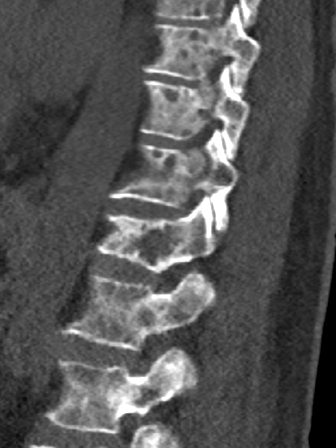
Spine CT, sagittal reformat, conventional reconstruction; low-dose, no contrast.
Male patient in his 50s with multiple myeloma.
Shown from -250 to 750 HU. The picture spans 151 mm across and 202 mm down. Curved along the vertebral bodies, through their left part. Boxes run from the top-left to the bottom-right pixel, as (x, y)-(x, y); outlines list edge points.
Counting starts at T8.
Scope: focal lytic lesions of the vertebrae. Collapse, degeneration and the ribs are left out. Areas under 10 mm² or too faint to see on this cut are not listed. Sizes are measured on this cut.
The image shows T8 to L3.
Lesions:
Lytic lesion, 5 x 4 mm, at (207, 5)-(215, 15). Lytic lesion, 4 x 3 mm, at (190, 31)-(197, 39). Lytic lesion, 7 x 5 mm, seen as 2 separate areas, of which the first was measured, (163, 89)-(178, 100) and (182, 129)-(190, 136). 5 x 3 mm lytic lesion, at (166, 157)-(173, 165). Lytic lesion, 22 x 15 mm, outline (166, 225) (171, 227) (171, 235) (180, 240) (170, 243) (169, 248) (171, 251) (167, 254) (158, 254) (155, 262) (151, 263) (141, 254) (141, 250) (136, 247) (131, 240) (133, 237) (144, 236) (151, 230) (162, 231).
In all, five lytic lesions on this image. Largest: 22 x 15 mm.